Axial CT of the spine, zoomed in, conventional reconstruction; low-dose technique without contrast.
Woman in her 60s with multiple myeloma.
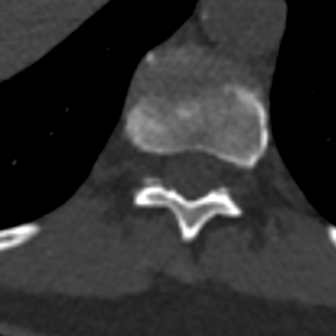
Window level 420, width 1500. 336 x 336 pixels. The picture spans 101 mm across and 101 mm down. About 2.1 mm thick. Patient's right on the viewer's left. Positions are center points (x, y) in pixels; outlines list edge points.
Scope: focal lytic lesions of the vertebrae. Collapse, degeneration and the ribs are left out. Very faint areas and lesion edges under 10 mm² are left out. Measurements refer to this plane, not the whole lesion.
The slice lies in the thoracic spine.
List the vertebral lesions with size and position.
No lytic lesion was outlined on this cut.